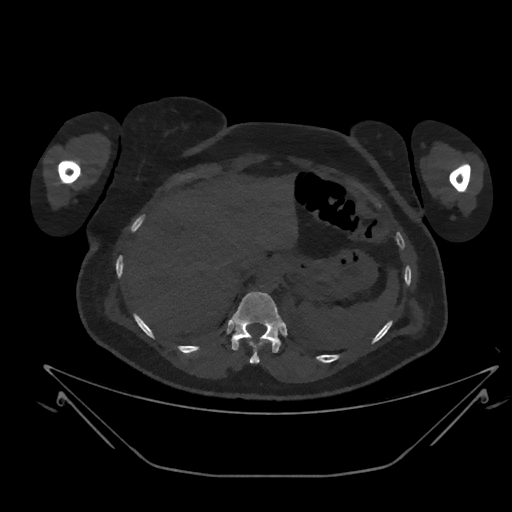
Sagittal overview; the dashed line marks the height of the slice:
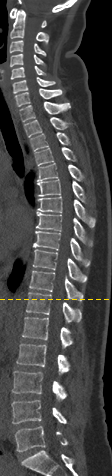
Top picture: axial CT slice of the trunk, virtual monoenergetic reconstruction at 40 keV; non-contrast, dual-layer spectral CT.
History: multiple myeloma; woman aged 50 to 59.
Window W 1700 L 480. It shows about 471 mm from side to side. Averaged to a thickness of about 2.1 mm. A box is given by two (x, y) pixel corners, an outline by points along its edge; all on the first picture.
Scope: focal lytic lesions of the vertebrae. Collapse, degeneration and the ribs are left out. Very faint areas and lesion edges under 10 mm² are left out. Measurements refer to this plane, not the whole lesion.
The slice cuts parts of T11 and T12.
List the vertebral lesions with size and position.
No focal lytic lesion is marked on this image.